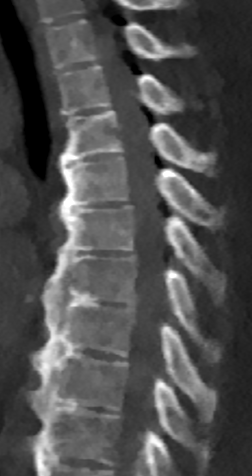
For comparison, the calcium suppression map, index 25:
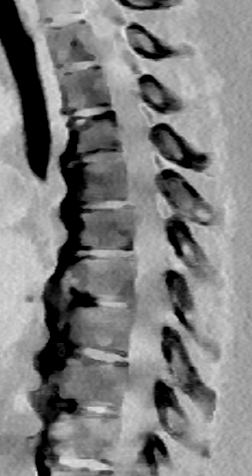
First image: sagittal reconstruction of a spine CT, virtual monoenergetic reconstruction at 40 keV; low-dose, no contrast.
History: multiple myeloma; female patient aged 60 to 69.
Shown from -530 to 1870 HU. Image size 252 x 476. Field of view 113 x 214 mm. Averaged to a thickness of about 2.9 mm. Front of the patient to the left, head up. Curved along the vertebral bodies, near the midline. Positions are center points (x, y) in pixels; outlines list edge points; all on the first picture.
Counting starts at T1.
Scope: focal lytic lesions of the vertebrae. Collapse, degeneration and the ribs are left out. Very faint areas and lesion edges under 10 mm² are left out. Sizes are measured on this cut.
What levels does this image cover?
Levels shown: T1 to T11.
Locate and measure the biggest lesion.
17 by 5 mm lytic lesion, at center (66, 290).
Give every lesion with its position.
7 by 5 mm lytic lesion, at center (110, 129).
17 by 5 mm lytic lesion, at center (66, 290).